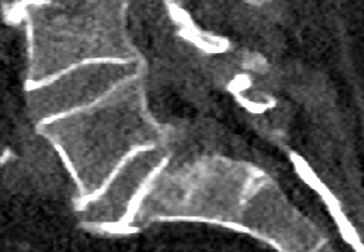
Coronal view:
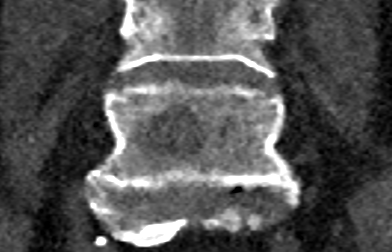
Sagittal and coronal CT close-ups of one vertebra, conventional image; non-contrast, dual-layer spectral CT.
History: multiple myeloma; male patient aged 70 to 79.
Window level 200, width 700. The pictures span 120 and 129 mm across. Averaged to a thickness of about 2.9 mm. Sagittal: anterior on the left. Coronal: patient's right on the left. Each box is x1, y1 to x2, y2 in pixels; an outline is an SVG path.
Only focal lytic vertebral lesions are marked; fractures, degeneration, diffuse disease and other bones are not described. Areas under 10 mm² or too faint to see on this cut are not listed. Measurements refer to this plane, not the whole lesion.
The pictures show the lumbar spine.
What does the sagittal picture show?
Focal osteolytic lesion, 12 x 4 mm, at x1=45 y1=6 x2=81 y2=17. Focal osteolytic lesion, 22 x 17 mm, outline M119 104H126L135 111L141 119V125L132 131L126 150L117 157L97 163L99 155L89 149L83 138L87 129L85 117L99 109Z.
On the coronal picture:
Focal osteolytic lesion, 24 x 18 mm, outline M171 105H186L188 111L198 119L205 139L198 153H189L181 158L168 153L150 157L133 142L135 133Z.
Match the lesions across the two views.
The lesion at x1=83 y1=104 x2=141 y2=163 (sagittal) is the one at x1=133 y1=105 x2=205 y2=158 (coronal): 19 mm front to back, 24 mm side to side, 20 mm tall.